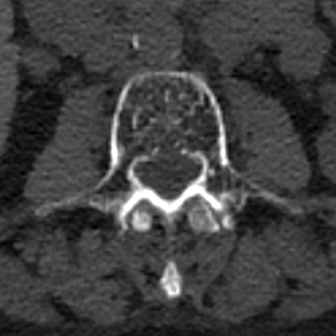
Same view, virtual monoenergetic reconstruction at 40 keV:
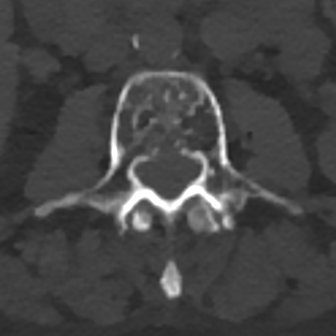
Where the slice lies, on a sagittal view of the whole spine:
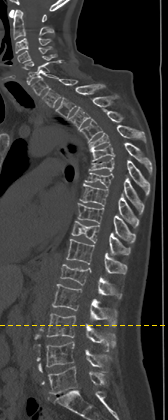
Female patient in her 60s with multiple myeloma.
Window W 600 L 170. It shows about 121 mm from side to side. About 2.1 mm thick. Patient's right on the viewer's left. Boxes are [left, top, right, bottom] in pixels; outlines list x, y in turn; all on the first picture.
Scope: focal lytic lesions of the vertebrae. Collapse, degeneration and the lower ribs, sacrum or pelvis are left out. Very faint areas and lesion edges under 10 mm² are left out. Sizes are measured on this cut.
First image: axial CT of the spine, zoomed in, 120 keV virtual monoenergetic image; low-dose technique without contrast.
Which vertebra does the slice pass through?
The slice cuts parts of L2 and L3.
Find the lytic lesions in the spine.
- 20 x 12 mm lytic lesion, in 6 parts (size of the first), [179, 99, 219, 152], outline [154, 80, 159, 83, 169, 83, 178, 94, 172, 98, 171, 90, 168, 87, 166, 88, 159, 95, 165, 105, 164, 111, 155, 117, 151, 117, 147, 125, 136, 128, 139, 116, 145, 110, 152, 108, 152, 98, 157, 92], outline [138, 145, 145, 149, 134, 155, 127, 165, 124, 171, 126, 185, 118, 190, 107, 190, 106, 187, 122, 165, 122, 160, 128, 151], [117, 108, 134, 146], [128, 86, 151, 106] and [180, 81, 197, 101].